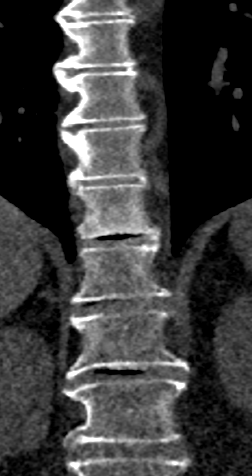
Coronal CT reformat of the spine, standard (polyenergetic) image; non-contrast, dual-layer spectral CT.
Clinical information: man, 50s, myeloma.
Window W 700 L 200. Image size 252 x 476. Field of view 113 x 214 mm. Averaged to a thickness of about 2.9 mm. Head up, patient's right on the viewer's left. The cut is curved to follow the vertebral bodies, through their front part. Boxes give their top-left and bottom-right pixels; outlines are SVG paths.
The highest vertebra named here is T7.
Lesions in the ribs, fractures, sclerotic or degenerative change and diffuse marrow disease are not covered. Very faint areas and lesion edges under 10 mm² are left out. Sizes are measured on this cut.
Levels shown: T7 to L3.
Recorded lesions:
No focal lytic lesion is marked on this image.